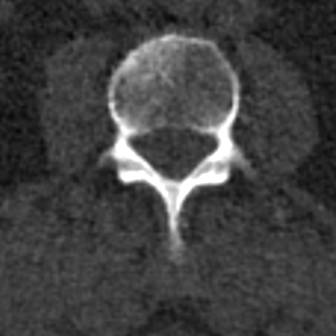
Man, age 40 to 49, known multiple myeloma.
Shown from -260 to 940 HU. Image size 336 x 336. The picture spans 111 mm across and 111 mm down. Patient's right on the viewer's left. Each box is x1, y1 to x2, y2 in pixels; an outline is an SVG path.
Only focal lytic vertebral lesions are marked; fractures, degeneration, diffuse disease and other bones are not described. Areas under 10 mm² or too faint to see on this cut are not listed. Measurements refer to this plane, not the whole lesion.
Axial CT slice, enlarged on the vertebra, conventional image; low-dose, no contrast.
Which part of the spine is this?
Region: lumbar spine.
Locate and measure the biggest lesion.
No lytic lesion was outlined on this cut.